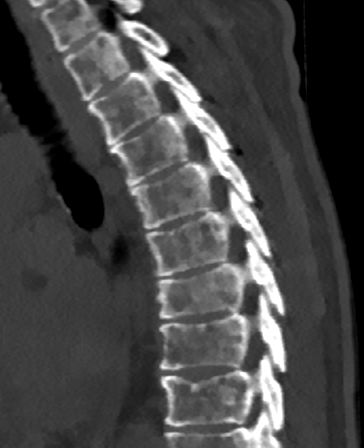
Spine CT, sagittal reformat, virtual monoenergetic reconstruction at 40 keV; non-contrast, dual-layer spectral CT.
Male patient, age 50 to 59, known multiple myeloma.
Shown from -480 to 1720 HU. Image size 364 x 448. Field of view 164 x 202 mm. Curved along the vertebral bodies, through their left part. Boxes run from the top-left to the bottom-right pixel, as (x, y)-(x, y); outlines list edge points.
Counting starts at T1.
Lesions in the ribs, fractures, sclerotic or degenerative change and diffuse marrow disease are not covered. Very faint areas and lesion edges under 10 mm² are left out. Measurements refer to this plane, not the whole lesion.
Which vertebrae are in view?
Levels shown: T1 to T10.
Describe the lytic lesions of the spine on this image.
- Osteolytic lesion, partly visible, seen as 2 separate areas, (64, 0)-(78, 20) and (58, 25)-(71, 41).
- Osteolytic lesion, 4 x 3 mm, at (85, 21)-(93, 28).
- Osteolytic lesion, 12 x 8 mm, seen as 3 separate areas, of which the first was measured, (71, 57)-(95, 75), (83, 80)-(91, 90) and (100, 77)-(108, 84).
- Osteolytic lesion, 17 x 14 mm, outline (116, 94) (120, 97) (132, 97) (134, 99) (133, 103) (135, 107) (144, 113) (143, 116) (135, 116) (132, 122) (124, 128) (120, 128) (120, 121) (115, 122) (109, 119) (115, 117) (119, 112) (119, 107) (112, 98).
- Osteolytic lesion, 16 x 13 mm, outline (141, 138) (149, 138) (152, 147) (154, 149) (160, 149) (165, 156) (164, 160) (154, 160) (147, 165) (145, 172) (143, 172) (141, 165) (136, 164) (146, 152) (144, 145) (140, 141).
- Osteolytic lesion, 20 x 15 mm, outline (177, 181) (190, 190) (190, 195) (183, 196) (181, 194) (173, 193) (164, 196) (163, 197) (168, 202) (175, 201) (177, 204) (177, 212) (168, 210) (164, 217) (160, 217) (155, 213) (155, 208) (149, 201) (149, 192) (147, 189) (149, 187) (160, 187) (164, 182).
- Osteolytic lesion, 14 x 6 mm, seen as 3 separate areas, of which the first was measured, (200, 224)-(216, 251), (173, 233)-(188, 242) and (182, 248)-(192, 254).
- Osteolytic lesion, 11 x 8 mm, at (170, 288)-(191, 310).
- Osteolytic lesion, 9 x 4 mm, at (217, 291)-(234, 304).
- Osteolytic lesion, 20 x 12 mm, outline (195, 335) (207, 336) (205, 340) (205, 345) (208, 348) (207, 350) (205, 352) (200, 351) (192, 353) (194, 356) (203, 357) (195, 358) (191, 363) (170, 361) (168, 357) (168, 345) (179, 345) (184, 343) (189, 348) (196, 349) (200, 347) (202, 343) (198, 340) (194, 340) (196, 338).
- Osteolytic lesion, 20 x 10 mm, seen as 3 separate areas, of which the first was measured, outline (181, 384) (187, 385) (190, 393) (197, 393) (202, 388) (215, 388) (215, 395) (211, 398) (218, 403) (217, 409) (210, 403) (210, 399) (205, 396) (188, 397) (185, 399) (179, 394), (174, 400)-(202, 419) and (219, 379)-(245, 400).
- Osteolytic lesion, partly visible, at (202, 437)-(232, 447).